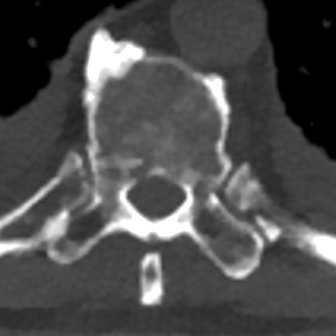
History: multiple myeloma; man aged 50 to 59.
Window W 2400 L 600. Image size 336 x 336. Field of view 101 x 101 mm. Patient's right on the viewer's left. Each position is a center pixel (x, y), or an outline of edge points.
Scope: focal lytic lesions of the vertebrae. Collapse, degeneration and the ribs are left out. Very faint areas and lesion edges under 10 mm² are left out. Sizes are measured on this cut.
Axial CT of the spine, zoomed in, 40 keV virtual monoenergetic image; unenhanced low-dose dual-energy scan.
The slice lies in the thoracic spine.
Spine lesions on this image:
Focal lytic lesion, 36 x 24 mm, in 3 parts (size of the first), outline (134, 64) (169, 64) (192, 81) (182, 100) (174, 102) (172, 113) (155, 120) (143, 118) (137, 132) (123, 134) (125, 143) (147, 140) (151, 145) (151, 165) (142, 177) (130, 175) (130, 170) (142, 163) (140, 158) (126, 158) (116, 151) (102, 154) (99, 141) (107, 132) (98, 115) (105, 89) (109, 83) (125, 79), outline (213, 115) (217, 115) (214, 155) (220, 170) (214, 174) (206, 174) (194, 170) (187, 161) (174, 159) (174, 123) (184, 118) (205, 121) and center (112, 174).
Total: one focal lytic lesion.